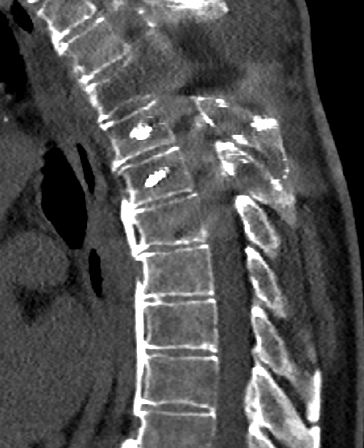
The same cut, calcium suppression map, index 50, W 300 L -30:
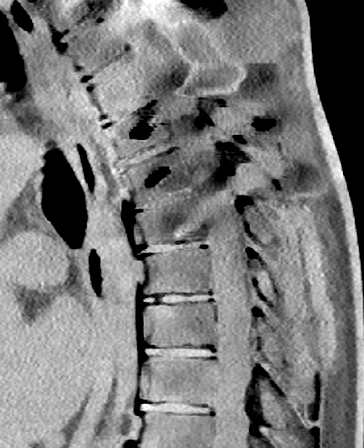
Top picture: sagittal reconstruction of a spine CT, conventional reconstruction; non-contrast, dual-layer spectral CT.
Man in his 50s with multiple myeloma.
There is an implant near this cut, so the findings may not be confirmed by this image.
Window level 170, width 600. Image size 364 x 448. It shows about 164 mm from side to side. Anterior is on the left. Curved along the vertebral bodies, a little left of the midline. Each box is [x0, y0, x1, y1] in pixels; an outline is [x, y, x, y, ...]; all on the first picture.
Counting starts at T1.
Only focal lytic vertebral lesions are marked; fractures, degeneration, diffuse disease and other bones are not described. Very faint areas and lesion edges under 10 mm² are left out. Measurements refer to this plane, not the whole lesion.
Vertebrae in view: T1 to T10.
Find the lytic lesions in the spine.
Osteolytic lesion, 8 mm, at [79, 59, 91, 70]. Osteolytic lesion, 17 mm, outline [161, 306, 169, 307, 179, 320, 172, 322, 169, 337, 159, 336, 155, 340, 152, 340, 153, 331, 157, 330, 161, 323, 159, 318, 153, 314].
In all, two osteolytic lesions on this image. The largest measures 17 mm.